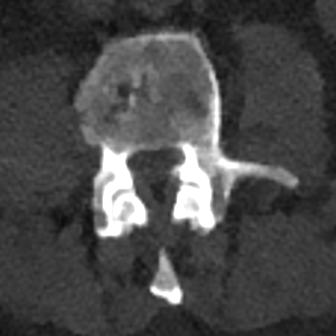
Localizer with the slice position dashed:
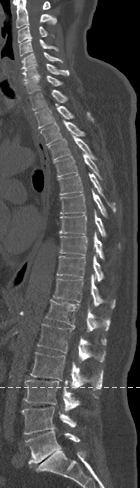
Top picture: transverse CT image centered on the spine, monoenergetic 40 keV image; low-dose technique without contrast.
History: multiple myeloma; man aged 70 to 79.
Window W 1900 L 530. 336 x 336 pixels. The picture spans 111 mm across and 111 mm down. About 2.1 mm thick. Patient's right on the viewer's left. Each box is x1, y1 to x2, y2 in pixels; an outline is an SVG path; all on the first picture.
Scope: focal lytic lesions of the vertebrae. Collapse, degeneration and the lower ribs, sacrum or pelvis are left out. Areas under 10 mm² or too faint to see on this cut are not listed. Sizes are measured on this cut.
Levels in the slice: L2 and L3.
Vertebra: x1=76 y1=33 x2=296 y2=235.
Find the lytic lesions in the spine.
| Label | Size on this cut | Position |
|---|---|---|
| focal osteolytic lesion | 9 x 4 mm | seen as 2 separate areas, of which the first was measured, x1=103 y1=103 x2=126 y2=122 and x1=118 y1=82 x2=136 y2=98 |
| focal osteolytic lesion | 7 x 4 mm | x1=189 y1=95 x2=205 y2=114 |